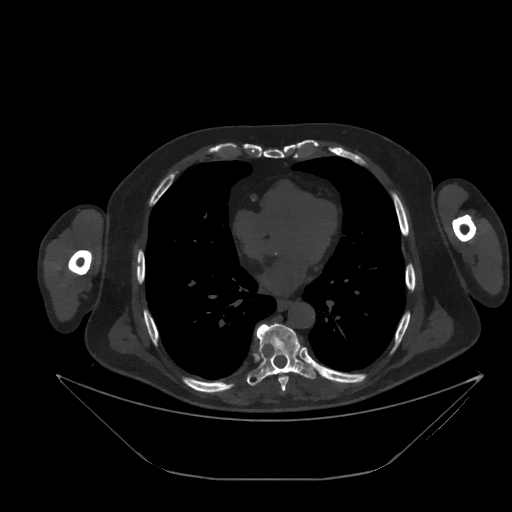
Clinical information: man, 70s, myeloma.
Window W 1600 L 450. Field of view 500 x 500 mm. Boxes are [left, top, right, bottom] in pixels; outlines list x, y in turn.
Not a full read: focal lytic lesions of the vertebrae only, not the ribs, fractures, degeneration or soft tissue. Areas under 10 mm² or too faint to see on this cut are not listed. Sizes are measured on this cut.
Axial CT slice of the trunk, virtual monoenergetic reconstruction at 40 keV; unenhanced low-dose dual-energy scan.
Thoracic spine.
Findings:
16 x 12 mm focal lytic lesion, at [262, 343, 274, 358].
Total: one focal lytic lesion.